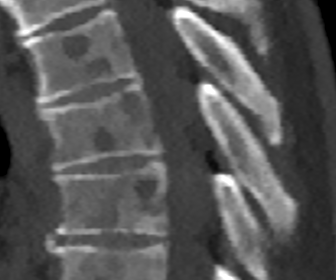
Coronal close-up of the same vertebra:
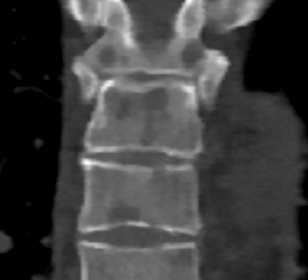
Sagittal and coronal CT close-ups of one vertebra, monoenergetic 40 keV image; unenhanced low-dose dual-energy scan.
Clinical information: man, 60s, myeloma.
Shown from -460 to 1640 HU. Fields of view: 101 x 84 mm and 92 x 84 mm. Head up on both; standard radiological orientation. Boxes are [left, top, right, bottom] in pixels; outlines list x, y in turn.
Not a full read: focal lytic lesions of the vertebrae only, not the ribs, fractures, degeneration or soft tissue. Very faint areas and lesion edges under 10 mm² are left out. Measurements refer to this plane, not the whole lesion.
Region: thoracic spine.
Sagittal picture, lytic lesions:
- 9 mm osteolytic lesion, at [62, 35, 90, 57].
- 7 mm osteolytic lesion, at [88, 56, 110, 77].
- 8 mm osteolytic lesion, at [95, 127, 113, 152].
- 12 mm osteolytic lesion, at [118, 92, 150, 122].
- 12 mm osteolytic lesion, outline [112, 199, 116, 200, 115, 206, 119, 213, 116, 227, 110, 230, 86, 227, 86, 223, 99, 217, 100, 208, 111, 206].
- 13 mm osteolytic lesion, outline [122, 175, 139, 175, 155, 180, 155, 189, 148, 201, 149, 209, 144, 209, 134, 188, 137, 180].
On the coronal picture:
6 mm osteolytic lesion, at [98, 46, 114, 65].
7 mm osteolytic lesion, at [182, 43, 201, 64].
20 mm osteolytic lesion, at [104, 88, 169, 119].
9 mm osteolytic lesion, at [108, 207, 138, 223].
7 mm osteolytic lesion, at [172, 248, 191, 265].
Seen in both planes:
The lesion at [118, 92, 150, 122] (sagittal) is the one at [104, 88, 169, 119] (coronal): 10 mm front to back, 20 mm side to side, 9 mm tall.